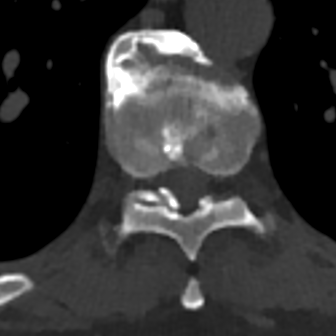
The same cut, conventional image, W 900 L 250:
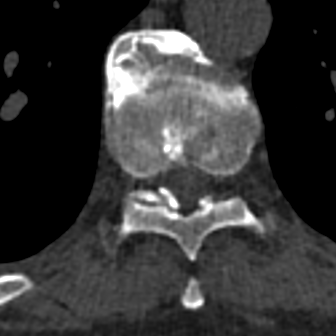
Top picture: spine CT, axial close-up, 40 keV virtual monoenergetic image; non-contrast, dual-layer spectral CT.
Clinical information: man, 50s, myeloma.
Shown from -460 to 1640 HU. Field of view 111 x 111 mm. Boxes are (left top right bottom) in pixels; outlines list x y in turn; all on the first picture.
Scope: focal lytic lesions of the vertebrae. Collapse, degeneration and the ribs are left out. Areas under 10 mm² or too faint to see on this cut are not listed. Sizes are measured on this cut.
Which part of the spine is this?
Region: thoracic spine.
The slice cuts parts of T9, T10 and T11.
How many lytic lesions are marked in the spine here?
No lytic lesion was outlined on this cut.